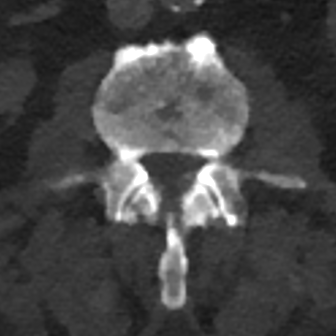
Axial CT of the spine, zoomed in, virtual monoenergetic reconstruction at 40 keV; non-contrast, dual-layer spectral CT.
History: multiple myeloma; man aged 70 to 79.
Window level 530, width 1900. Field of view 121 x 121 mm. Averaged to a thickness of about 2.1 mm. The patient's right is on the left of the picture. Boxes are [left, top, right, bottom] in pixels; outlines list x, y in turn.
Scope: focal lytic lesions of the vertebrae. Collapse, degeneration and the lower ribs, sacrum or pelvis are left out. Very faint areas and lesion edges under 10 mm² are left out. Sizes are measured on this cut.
The slice lies in the lumbar spine.
The slice cuts parts of L2 and L3.
L3 lies at [61, 36, 304, 225].
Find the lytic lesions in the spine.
No focal lytic lesion is marked on this image.